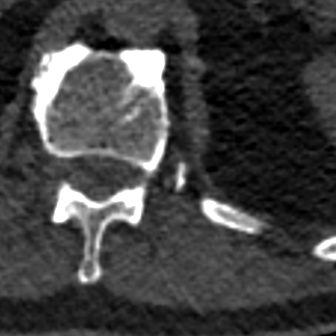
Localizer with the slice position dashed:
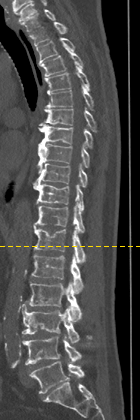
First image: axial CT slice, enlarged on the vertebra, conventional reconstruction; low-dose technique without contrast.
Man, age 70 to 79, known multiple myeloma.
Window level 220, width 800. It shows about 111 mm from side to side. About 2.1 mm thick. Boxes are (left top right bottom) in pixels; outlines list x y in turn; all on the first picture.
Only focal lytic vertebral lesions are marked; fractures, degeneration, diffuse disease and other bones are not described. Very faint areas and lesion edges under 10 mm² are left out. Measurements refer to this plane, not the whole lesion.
Level: T12.
Vertebra: (31 45 169 280).
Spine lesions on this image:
No lytic lesion was outlined on this cut.